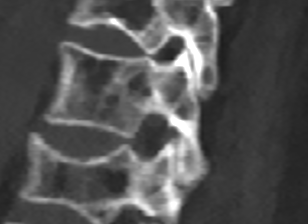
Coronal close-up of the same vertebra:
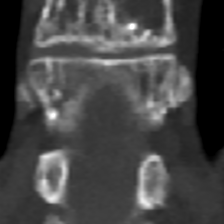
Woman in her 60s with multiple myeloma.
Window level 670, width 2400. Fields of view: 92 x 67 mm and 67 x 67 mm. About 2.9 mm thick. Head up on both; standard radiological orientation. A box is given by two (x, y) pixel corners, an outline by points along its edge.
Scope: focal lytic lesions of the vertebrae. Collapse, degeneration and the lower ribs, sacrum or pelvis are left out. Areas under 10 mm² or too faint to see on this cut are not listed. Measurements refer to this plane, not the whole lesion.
Spine CT, one level in sagittal and coronal reformats, monoenergetic 40 keV image; low-dose, no contrast.
Thoracic and lumbar spine.
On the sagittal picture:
Partly shown focal osteolytic lesion, at (93, 0)-(154, 29). Focal osteolytic lesion, 5 x 4 mm, at (184, 6)-(196, 22). 18 x 10 mm focal osteolytic lesion, in 2 parts (size of the first), outline (85, 54) (97, 60) (115, 62) (115, 67) (109, 71) (108, 80) (102, 85) (95, 108) (91, 112) (87, 107) (92, 95) (83, 87) (86, 71) (80, 68) (80, 62) and (99, 94)-(118, 119). 7 x 6 mm focal osteolytic lesion, at (129, 74)-(147, 95). 10 x 5 mm focal osteolytic lesion, at (49, 162)-(69, 195). Focal osteolytic lesion, 13 x 9 mm, at (90, 166)-(128, 197).
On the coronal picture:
Focal osteolytic lesion, partly shown, in 2 parts, (114, 0)-(164, 34) and (59, 0)-(78, 28). 6 x 2 mm focal osteolytic lesion, at (140, 74)-(147, 94).
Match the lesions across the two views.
The lesion at (129, 74)-(147, 95) (sagittal) is the one at (140, 74)-(147, 94) (coronal): 6 mm front to back, 2 mm side to side, 6 mm tall.